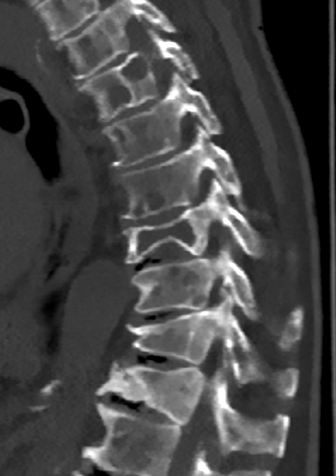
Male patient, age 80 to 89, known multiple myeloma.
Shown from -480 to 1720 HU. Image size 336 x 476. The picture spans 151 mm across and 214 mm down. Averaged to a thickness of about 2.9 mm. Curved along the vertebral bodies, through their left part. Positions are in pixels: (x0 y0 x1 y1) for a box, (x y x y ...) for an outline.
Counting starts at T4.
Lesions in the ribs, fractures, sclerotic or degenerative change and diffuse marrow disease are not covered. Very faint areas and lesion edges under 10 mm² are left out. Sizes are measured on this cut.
Sagittal reconstruction of a spine CT, monoenergetic 40 keV image; non-contrast, dual-layer spectral CT.
Levels shown: T4 to L1.
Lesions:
- Lytic lesion, partly visible, at (54 0 66 12).
- Lytic lesion, 10 mm, at (78 36 94 55).
- Lytic lesion, 12 mm, at (106 82 130 106).
- Lytic lesion, 11 mm, at (123 58 146 80).
- Lytic lesion, 10 mm, at (115 130 126 150).
- Lytic lesion, 17 mm, outline (137 122 146 123 144 133 147 134 146 136 150 141 153 141 153 144 158 141 161 142 158 149 148 152 140 145 137 141 138 138 130 129 130 126).
- Lytic lesion, 9 mm, at (147 190 163 209).
- Lytic lesion, 26 mm, outline (183 221 186 221 192 229 194 238 191 244 169 234 150 244 143 250 138 249 138 236 141 231 165 229).
- Lytic lesion, 5 mm, at (169 267 179 276).
- Lytic lesion, 8 mm, at (112 435 127 447).